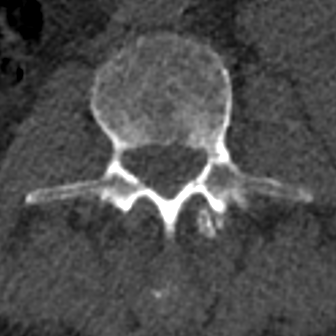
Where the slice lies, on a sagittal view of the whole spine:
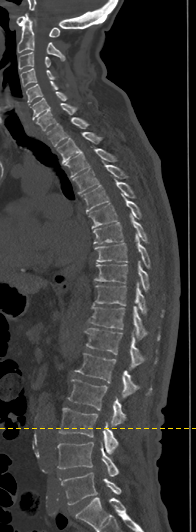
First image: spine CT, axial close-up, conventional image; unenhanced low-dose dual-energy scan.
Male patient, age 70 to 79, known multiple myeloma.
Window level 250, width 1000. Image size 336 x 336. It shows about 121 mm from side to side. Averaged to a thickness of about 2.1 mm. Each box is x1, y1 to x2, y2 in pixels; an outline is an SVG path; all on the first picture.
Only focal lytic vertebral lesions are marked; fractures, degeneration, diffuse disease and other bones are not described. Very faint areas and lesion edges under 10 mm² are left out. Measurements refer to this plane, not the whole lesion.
Levels in the slice: L2 and L3.
L3 lies at x1=26 y1=34 x2=312 y2=235.
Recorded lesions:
No lytic lesion is recorded on this cut.